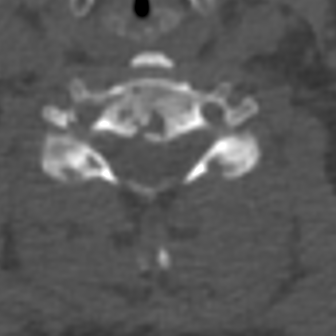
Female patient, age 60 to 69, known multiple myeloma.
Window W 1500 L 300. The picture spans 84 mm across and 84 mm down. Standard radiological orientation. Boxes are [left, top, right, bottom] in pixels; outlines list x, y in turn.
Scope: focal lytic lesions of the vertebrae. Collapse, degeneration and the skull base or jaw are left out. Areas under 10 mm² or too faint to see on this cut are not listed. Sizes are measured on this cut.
Axial CT slice, enlarged on the vertebra, conventional image; unenhanced low-dose dual-energy scan.
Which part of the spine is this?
Cervical spine.
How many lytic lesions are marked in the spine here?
One focal lytic lesion.
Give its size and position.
Focal lytic lesion, 6 mm, at [141, 112, 163, 132].